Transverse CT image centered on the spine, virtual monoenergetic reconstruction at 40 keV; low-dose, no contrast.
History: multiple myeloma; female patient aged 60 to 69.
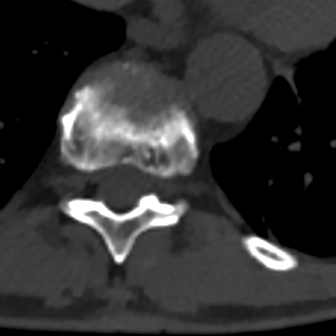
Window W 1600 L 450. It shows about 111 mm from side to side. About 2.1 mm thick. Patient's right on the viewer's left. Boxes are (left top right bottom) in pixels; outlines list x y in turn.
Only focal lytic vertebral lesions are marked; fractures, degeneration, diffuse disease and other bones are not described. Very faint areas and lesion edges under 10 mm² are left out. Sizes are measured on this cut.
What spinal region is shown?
The slice lies in the thoracic spine.
Vertebra: (61 90 196 262).
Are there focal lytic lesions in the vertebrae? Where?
9 mm osteolytic lesion, at (141 149 167 166).